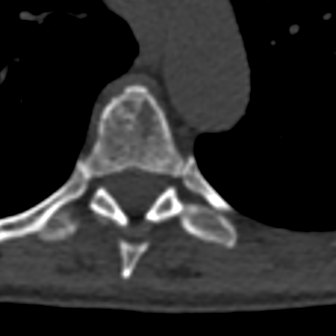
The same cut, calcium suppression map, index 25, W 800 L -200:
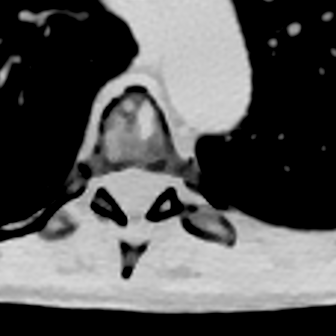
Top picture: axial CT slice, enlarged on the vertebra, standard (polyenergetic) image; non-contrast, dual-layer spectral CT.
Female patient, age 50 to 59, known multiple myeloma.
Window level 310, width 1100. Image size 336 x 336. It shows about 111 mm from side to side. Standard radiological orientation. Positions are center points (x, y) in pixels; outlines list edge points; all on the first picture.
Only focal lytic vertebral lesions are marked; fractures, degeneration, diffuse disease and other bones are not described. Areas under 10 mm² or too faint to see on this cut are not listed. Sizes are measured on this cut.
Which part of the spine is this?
Region: thoracic spine.
The slice cuts parts of T5 and T6.
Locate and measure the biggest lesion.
12 mm focal lytic lesion, in 2 parts (size of the first), center (146, 120) and center (129, 106).